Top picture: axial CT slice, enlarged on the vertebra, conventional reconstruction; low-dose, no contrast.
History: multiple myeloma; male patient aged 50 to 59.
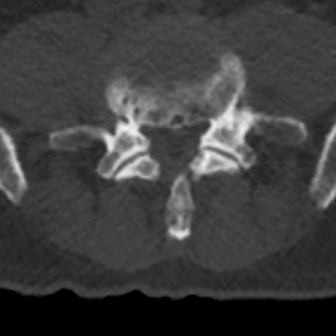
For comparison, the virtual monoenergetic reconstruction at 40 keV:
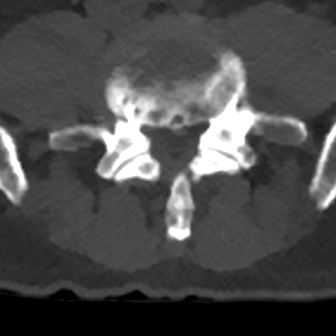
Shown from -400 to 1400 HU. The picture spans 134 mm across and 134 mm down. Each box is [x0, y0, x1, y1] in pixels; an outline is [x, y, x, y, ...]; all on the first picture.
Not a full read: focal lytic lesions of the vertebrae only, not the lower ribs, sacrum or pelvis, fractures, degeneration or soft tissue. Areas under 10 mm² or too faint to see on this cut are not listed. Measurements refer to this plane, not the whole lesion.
The slice lies in the lumbar spine.
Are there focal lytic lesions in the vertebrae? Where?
- Focal osteolytic lesion, 1.1 x 0.5 cm, seen as 2 separate areas, of which the first was measured, [186, 102, 211, 118] and [150, 112, 161, 120].